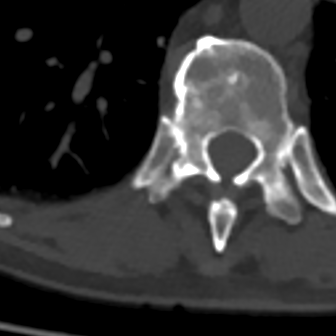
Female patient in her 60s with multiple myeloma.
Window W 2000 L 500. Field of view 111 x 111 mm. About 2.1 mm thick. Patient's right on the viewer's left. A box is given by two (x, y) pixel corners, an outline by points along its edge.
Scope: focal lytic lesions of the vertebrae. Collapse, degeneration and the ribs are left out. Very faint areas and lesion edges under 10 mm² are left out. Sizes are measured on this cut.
Axial CT slice, enlarged on the vertebra, monoenergetic 40 keV image; unenhanced low-dose dual-energy scan.
Region: thoracic spine.
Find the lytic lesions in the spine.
Focal lytic lesion, 10 mm, at (187, 60)-(215, 80).
In all, one focal lytic lesion on this image.